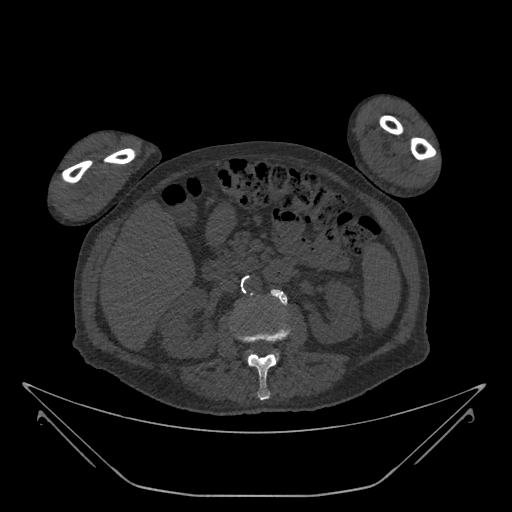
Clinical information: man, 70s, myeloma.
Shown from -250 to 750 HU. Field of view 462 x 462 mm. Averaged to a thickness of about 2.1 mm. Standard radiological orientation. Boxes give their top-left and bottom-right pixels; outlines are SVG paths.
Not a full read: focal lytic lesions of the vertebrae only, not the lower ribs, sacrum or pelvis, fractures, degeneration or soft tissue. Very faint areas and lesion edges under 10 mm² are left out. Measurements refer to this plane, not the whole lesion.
CT, axial slice, full field of view, conventional image; non-contrast, dual-layer spectral CT.
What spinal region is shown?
The slice lies in the lumbar spine.
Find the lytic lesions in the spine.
No focal lytic lesion is marked on this image.